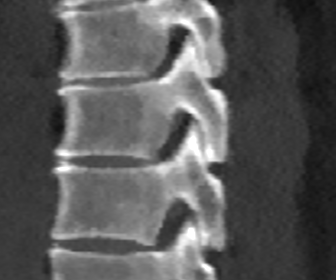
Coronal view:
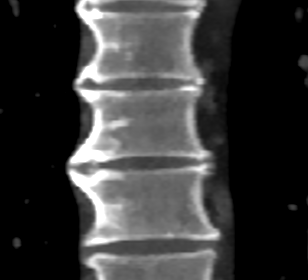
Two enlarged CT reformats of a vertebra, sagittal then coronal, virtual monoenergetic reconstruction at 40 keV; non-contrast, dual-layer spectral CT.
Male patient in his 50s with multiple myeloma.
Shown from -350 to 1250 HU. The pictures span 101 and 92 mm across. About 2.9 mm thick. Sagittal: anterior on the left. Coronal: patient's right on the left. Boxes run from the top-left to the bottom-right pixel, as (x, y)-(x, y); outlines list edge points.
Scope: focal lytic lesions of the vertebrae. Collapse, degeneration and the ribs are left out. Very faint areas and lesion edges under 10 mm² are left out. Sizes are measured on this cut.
The pictures show the thoracic spine.
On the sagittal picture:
No lytic lesion was outlined on this cut.
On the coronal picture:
No lytic lesion was outlined on this cut.